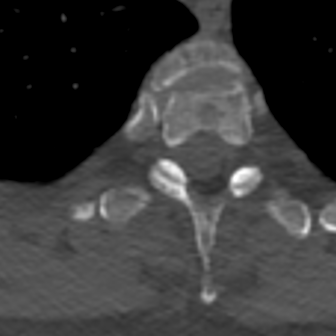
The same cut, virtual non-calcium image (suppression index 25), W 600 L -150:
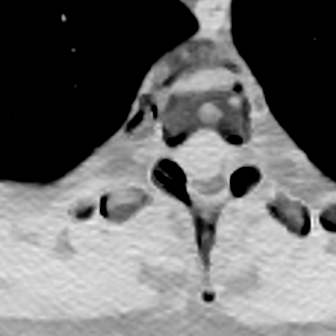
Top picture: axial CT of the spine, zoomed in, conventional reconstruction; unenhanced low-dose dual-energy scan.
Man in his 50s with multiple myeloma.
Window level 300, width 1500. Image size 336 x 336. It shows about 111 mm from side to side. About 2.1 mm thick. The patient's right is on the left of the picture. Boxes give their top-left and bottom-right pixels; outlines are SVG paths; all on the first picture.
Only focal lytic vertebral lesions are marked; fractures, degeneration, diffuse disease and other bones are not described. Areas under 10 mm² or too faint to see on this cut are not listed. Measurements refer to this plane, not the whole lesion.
Region: thoracic spine.
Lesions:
0.8 x 0.5 cm focal osteolytic lesion, at x1=198 y1=103 x2=220 y2=117.
In all, one focal osteolytic lesion on this image.